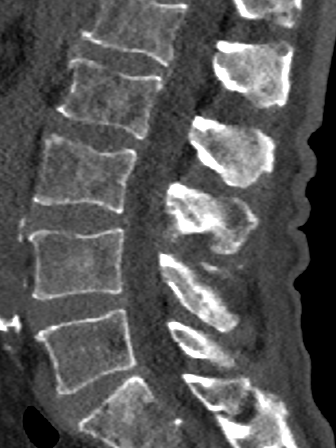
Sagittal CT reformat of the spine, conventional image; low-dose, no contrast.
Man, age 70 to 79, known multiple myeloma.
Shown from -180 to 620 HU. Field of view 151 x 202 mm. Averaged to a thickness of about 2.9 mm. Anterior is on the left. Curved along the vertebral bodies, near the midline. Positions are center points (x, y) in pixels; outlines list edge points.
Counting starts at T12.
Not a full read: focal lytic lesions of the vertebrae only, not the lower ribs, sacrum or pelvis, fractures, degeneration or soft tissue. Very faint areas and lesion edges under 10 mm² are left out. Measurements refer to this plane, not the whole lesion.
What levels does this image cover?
Vertebrae in view: T12 to L5.
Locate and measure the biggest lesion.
1.6 x 0.7 cm lytic lesion, outline (113, 6) (118, 8) (118, 17) (115, 19) (116, 27) (112, 32) (98, 35) (98, 31) (109, 19) (108, 11).